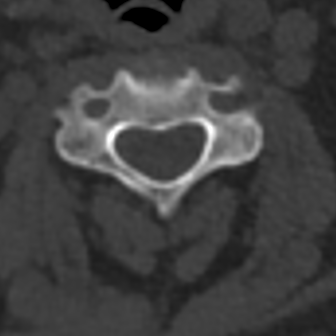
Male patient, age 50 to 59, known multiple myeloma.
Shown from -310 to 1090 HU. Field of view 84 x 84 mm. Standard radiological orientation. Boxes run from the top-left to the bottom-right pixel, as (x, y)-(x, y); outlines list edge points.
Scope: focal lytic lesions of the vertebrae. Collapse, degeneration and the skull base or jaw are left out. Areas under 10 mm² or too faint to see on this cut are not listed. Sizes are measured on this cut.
Transverse CT image centered on the spine, conventional image; non-contrast, dual-layer spectral CT.
Region: cervical spine.
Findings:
No focal lytic lesion is marked on this image.